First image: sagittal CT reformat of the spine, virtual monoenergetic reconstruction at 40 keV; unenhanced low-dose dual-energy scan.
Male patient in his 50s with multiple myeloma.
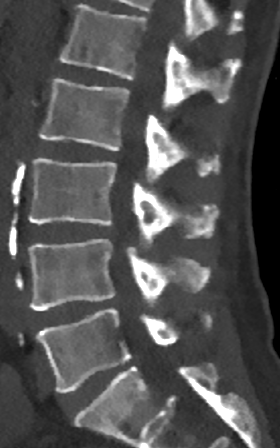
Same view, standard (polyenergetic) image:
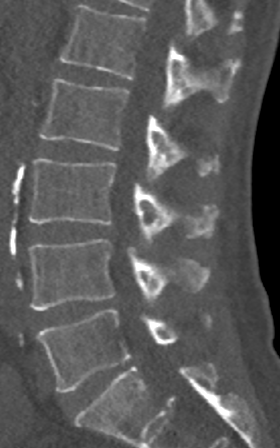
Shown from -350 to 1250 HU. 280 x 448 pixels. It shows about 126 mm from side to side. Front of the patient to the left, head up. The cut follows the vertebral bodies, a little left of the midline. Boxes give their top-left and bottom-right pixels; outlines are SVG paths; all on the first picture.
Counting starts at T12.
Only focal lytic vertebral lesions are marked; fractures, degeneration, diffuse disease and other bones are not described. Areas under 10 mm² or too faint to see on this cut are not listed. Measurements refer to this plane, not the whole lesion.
Vertebrae in view: T12 to L5.
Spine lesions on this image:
- 5 by 3 mm osteolytic lesion, at x1=79 y1=46 x2=87 y2=56.
- 19 by 8 mm osteolytic lesion, at x1=103 y1=322 x2=121 y2=360.